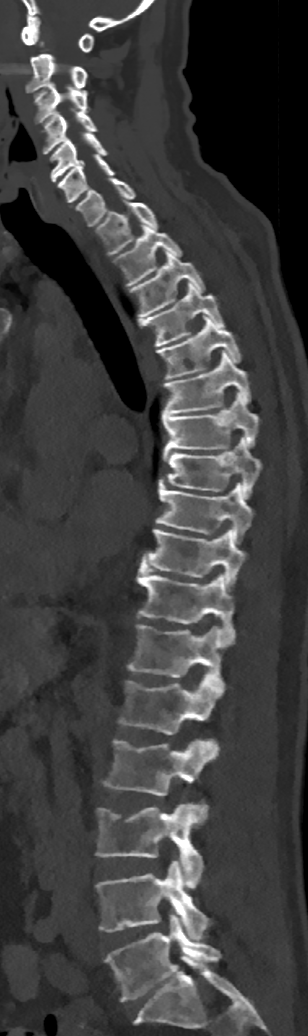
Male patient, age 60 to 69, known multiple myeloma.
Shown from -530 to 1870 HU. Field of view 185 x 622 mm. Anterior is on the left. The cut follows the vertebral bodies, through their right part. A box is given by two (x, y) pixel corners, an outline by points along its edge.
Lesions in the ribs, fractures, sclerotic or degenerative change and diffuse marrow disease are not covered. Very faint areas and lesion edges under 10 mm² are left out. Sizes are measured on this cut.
Sagittal reconstruction of a spine CT, monoenergetic 40 keV image; low-dose, no contrast.
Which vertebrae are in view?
Levels shown: C1 to L5.
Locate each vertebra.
C1: (21, 17)-(93, 52)
C2: (26, 53)-(86, 91)
C3: (35, 85)-(87, 121)
C4: (43, 112)-(96, 153)
C5: (50, 133)-(106, 181)
C6: (58, 154)-(114, 201)
C7: (76, 178)-(135, 226)
T1: (96, 203)-(158, 255)
T2: (115, 226)-(182, 285)
T3: (130, 253)-(204, 317)
T4: (141, 283)-(223, 345)
T5: (156, 316)-(241, 378)
T6: (164, 352)-(251, 413)
T7: (162, 393)-(258, 454)
T8: (167, 438)-(260, 497)
T9: (156, 482)-(253, 539)
T10: (139, 529)-(245, 589)
T11: (138, 576)-(234, 645)
T12: (128, 624)-(223, 693)
L1: (118, 674)-(219, 750)
L2: (103, 739)-(216, 795)
L3: (95, 803)-(203, 888)
L4: (95, 861)-(208, 940)
L5: (105, 915)-(220, 1001)
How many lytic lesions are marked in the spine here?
14 focal lytic lesions.
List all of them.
Focal lytic lesion, 6 by 4 mm, at (43, 89)-(50, 97).
Focal lytic lesion, 6 by 4 mm, at (107, 240)-(114, 249).
Focal lytic lesion, 9 by 7 mm, at (118, 259)-(132, 271).
Focal lytic lesion, 4 by 3 mm, at (163, 275)-(167, 281).
Focal lytic lesion, 5 by 4 mm, at (165, 332)-(171, 339).
Focal lytic lesion, 9 by 6 mm, at (185, 319)-(197, 331).
Focal lytic lesion, 9 by 6 mm, seen as 2 separate areas, of which the first was measured, (183, 356)-(194, 370) and (200, 357)-(208, 366).
Focal lytic lesion, 10 by 5 mm, at (196, 377)-(207, 390).
Focal lytic lesion, 10 by 6 mm, at (183, 461)-(198, 470).
Focal lytic lesion, 21 by 11 mm, outline (170, 539) (180, 539) (182, 542) (197, 542) (197, 548) (193, 547) (191, 550) (197, 552) (197, 557) (182, 557) (181, 553) (177, 550) (177, 546) (179, 544) (178, 542) (174, 540) (168, 540).
Focal lytic lesion, 13 by 10 mm, at (132, 700)-(149, 716).
Focal lytic lesion, 12 by 9 mm, at (162, 694)-(179, 711).
Focal lytic lesion, 19 by 11 mm, outline (154, 756) (160, 760) (167, 760) (166, 763) (170, 765) (172, 768) (170, 770) (171, 772) (165, 773) (165, 770) (163, 769) (156, 770) (153, 774) (151, 774) (150, 770) (143, 770) (143, 766) (146, 764) (143, 758) (151, 758).
Focal lytic lesion, 11 by 9 mm, seen as 2 separate areas, of which the first was measured, (116, 838)-(132, 852) and (146, 843)-(154, 850).